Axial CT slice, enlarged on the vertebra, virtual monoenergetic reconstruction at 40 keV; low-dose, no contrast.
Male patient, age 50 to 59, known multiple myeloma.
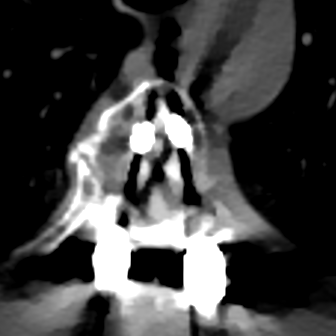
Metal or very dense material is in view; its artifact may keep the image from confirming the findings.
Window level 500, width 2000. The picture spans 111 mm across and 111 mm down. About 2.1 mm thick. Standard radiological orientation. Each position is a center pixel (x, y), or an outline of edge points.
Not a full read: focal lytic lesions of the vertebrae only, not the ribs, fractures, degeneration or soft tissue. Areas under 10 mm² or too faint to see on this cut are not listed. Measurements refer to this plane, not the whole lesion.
Region: thoracic spine.
Spine lesions on this image:
[{"label": "focal lytic lesion", "size": "1.0 x 0.6 cm", "location": "center (113, 145)"}]